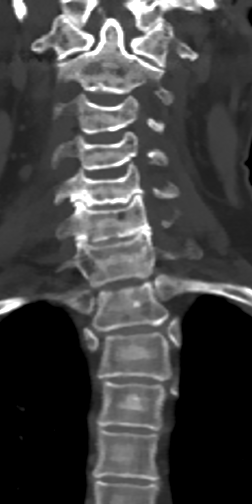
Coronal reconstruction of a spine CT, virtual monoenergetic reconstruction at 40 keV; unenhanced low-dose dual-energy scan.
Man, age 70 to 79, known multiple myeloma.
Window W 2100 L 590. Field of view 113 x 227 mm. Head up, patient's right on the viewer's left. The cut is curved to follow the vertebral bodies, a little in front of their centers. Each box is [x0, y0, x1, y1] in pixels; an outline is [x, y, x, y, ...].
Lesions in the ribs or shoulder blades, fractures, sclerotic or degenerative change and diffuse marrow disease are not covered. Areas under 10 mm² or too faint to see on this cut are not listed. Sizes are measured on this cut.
Levels shown: C1 to T5.
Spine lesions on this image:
| Label | Size on this cut | Position |
|---|---|---|
| osteolytic lesion | 5 mm | [117, 212, 126, 219] |
| osteolytic lesion | 8 mm | [81, 258, 93, 274] |
| osteolytic lesion | 6 mm | [142, 303, 149, 314] |